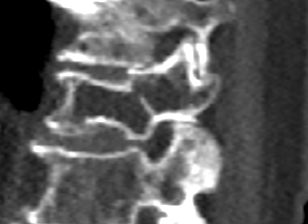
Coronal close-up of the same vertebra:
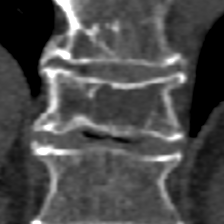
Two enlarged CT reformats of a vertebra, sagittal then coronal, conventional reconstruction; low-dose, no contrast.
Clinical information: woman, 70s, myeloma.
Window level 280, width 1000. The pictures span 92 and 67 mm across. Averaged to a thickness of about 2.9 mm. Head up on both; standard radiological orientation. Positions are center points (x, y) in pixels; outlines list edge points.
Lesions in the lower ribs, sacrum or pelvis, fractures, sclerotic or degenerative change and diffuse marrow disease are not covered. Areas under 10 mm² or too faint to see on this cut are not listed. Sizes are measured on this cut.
Thoracic spine.
The pictures are centered on T11. Also in view: T10 and T12.
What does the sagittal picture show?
Focal osteolytic lesion, 5 x 4 mm, at center (118, 48). 36 x 16 mm focal osteolytic lesion, outline (161, 78) (174, 87) (184, 86) (188, 94) (176, 108) (160, 111) (139, 97) (137, 99) (146, 112) (146, 124) (140, 133) (114, 115) (87, 115) (79, 123) (71, 119) (76, 91) (83, 84) (128, 94) (136, 84). Focal osteolytic lesion, 11 x 5 mm, at center (65, 190). 16 x 13 mm focal osteolytic lesion, at center (116, 193).
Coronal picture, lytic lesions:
Partly visible focal osteolytic lesion, seen as 3 separate areas, outline (89, 0) (105, 0) (110, 5) (115, 0) (131, 0) (131, 5) (137, 12) (137, 21) (133, 22) (124, 14) (108, 21) (105, 24) (111, 32) (111, 40) (108, 41) (96, 22) (90, 26) (83, 23) (89, 9), center (144, 39) and center (85, 44). 32 x 14 mm focal osteolytic lesion, outline (153, 83) (160, 85) (163, 115) (149, 117) (140, 128) (110, 121) (97, 122) (83, 112) (75, 112) (68, 120) (60, 118) (60, 95) (66, 87) (93, 98) (104, 85) (113, 89) (146, 89). Focal osteolytic lesion, 5 x 4 mm, at center (144, 180).
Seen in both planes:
The lesion at center (129, 105) (sagittal) is the one at center (111, 105) (coronal): 35 mm front to back, 31 mm side to side, 17 mm tall.